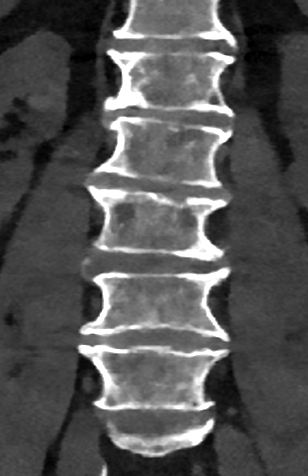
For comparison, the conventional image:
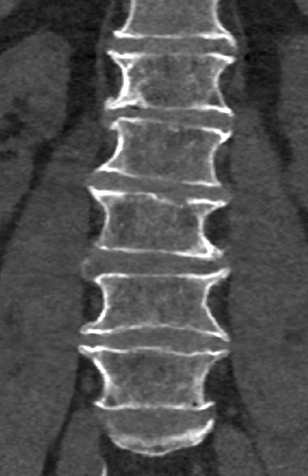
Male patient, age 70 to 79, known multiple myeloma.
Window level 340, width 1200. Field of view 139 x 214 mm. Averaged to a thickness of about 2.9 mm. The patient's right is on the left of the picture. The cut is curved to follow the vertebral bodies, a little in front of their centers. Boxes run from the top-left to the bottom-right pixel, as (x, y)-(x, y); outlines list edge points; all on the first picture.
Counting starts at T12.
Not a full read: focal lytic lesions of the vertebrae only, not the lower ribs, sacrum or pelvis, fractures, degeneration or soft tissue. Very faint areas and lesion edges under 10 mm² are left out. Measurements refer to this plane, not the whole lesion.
Top picture: coronal CT reformat of the spine, 40 keV virtual monoenergetic image; unenhanced low-dose dual-energy scan.
Vertebrae in view: T12 to L5.
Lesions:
[{"label": "lytic lesion", "size": "5 x 4 mm", "location": "(209, 95)-(218, 104)"},
{"label": "lytic lesion", "size": "9 x 4 mm", "location": "(167, 133)-(184, 145)"},
{"label": "lytic lesion", "size": "10 x 9 mm", "location": "(113, 203)-(134, 222)"},
{"label": "lytic lesion", "size": "9 x 7 mm", "location": "(181, 208)-(195, 225)"}]